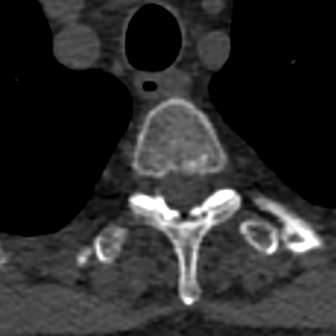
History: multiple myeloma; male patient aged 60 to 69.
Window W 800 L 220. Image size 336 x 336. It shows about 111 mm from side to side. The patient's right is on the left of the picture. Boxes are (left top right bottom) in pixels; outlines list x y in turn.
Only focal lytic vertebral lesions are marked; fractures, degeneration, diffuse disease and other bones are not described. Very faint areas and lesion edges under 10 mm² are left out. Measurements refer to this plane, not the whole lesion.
Transverse CT image centered on the spine, conventional reconstruction; unenhanced low-dose dual-energy scan.
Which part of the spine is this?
Region: thoracic spine.
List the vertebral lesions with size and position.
No lytic lesion was outlined on this cut.